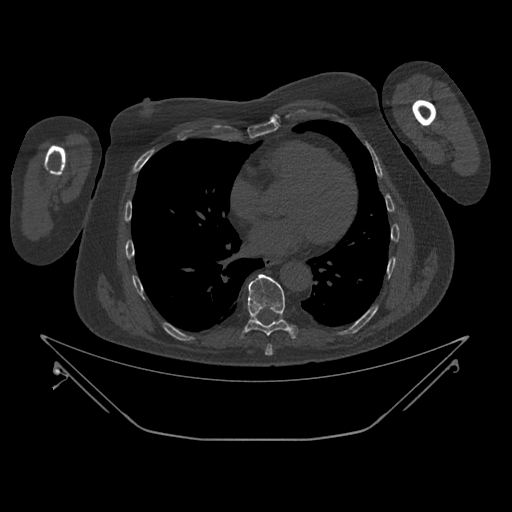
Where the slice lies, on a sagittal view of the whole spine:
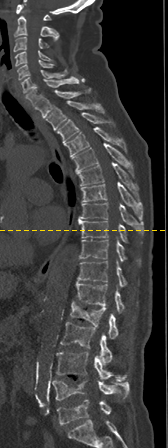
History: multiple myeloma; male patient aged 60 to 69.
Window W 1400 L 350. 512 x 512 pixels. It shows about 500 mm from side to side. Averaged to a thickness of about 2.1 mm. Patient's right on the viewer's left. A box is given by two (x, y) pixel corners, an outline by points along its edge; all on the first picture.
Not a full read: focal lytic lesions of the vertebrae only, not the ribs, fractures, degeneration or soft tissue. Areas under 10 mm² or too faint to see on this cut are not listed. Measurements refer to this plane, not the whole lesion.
First image: axial CT slice of the trunk, conventional image; low-dose technique without contrast.
Levels in the slice: T8 and T9.
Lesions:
Focal lytic lesion, 34 mm, outline (262, 279) (264, 279) (265, 281) (267, 280) (277, 286) (279, 289) (279, 293) (281, 295) (279, 298) (282, 302) (280, 302) (278, 298) (277, 300) (276, 296) (274, 297) (274, 301) (272, 299) (271, 301) (271, 299) (269, 299) (268, 296) (266, 298) (266, 296) (263, 294) (261, 298) (261, 294) (264, 293) (264, 289) (262, 288) (261, 291) (260, 288) (258, 289) (257, 285) (256, 290) (254, 292) (255, 289) (252, 288) (252, 285) (257, 281) (259, 282) (261, 287) (263, 284); about 40 HU inside.
In all, one focal lytic lesion on this image.